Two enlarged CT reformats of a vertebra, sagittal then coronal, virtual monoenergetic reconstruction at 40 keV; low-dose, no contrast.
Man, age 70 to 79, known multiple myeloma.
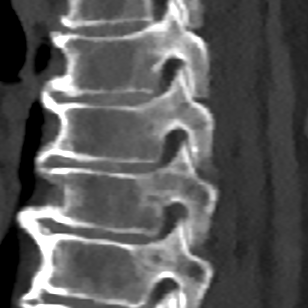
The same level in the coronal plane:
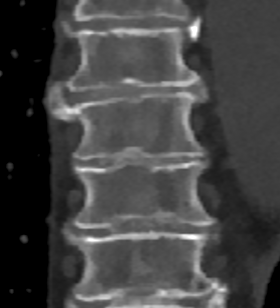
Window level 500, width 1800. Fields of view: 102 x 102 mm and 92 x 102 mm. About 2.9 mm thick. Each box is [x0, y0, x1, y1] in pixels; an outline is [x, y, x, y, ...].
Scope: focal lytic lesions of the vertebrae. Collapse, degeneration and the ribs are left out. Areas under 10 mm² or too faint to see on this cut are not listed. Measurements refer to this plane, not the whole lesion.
The pictures show the thoracic spine.
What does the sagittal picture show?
| Finding | Size | Location |
|---|---|---|
| lytic lesion | partly shown | [100, 0, 123, 16] |
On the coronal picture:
| Finding | Size | Location |
|---|---|---|
| lytic lesion | 13 mm | [158, 174, 178, 209] |
| lytic lesion | 7 mm | [176, 269, 193, 289] |